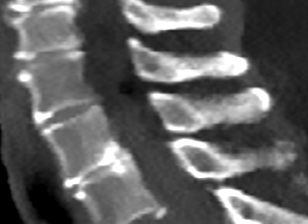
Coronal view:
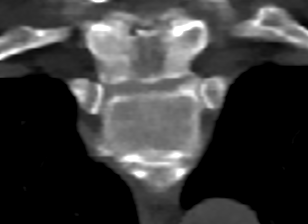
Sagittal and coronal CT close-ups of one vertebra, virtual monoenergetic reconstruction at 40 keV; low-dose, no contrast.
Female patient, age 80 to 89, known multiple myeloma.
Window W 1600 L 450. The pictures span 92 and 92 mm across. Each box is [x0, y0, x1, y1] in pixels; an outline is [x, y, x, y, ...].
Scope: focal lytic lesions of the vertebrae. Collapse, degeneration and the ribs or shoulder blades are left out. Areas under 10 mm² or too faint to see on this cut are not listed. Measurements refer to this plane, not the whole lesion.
Cervical and thoracic spine.
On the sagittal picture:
- Lytic lesion, partly visible, outline [145, 214, 156, 220, 164, 216, 173, 216, 174, 223, 132, 223, 135, 218].
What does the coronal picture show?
No lytic lesion is recorded on this cut.